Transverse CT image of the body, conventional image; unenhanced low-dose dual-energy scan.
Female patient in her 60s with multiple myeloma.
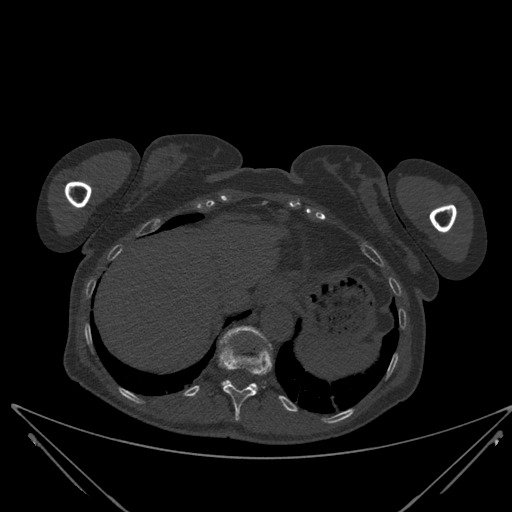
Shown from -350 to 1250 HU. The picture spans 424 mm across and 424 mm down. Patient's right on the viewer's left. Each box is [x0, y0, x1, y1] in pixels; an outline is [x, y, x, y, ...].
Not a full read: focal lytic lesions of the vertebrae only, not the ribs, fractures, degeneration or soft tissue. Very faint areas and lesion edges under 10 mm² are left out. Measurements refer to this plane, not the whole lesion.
The slice lies in the thoracic spine.
Vertebra: [220, 348, 271, 419].
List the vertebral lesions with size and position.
No lytic lesion is recorded on this cut.